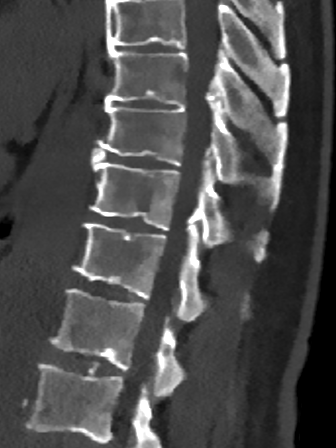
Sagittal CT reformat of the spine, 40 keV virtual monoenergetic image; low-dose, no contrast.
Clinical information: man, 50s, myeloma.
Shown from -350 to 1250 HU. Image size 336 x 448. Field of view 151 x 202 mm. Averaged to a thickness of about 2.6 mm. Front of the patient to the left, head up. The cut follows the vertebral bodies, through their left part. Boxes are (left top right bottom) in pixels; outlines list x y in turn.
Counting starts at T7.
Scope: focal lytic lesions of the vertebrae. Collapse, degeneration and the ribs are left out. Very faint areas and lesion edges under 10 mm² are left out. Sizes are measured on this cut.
Levels shown: T7 to L2.
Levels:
T7: (231 0 284 58); T8: (107 0 288 115); T9: (105 48 286 174); T10: (101 94 280 207); T11: (91 149 266 260); T12: (73 223 247 321); L1: (52 290 183 396); L2: (26 365 161 447)
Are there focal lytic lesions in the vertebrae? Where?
| Label | Size on this cut | Position |
|---|---|---|
| lytic lesion | 10 x 8 mm | seen as 2 separate areas, of which the first was measured, (120 4 141 21) and (126 29 134 40) |
| lytic lesion | 10 x 6 mm | (138 192 151 211) |